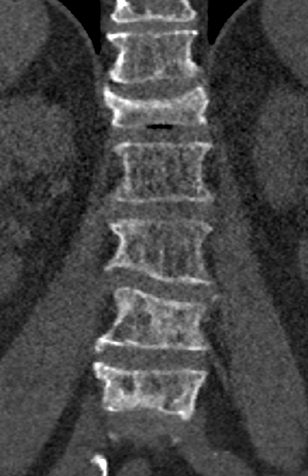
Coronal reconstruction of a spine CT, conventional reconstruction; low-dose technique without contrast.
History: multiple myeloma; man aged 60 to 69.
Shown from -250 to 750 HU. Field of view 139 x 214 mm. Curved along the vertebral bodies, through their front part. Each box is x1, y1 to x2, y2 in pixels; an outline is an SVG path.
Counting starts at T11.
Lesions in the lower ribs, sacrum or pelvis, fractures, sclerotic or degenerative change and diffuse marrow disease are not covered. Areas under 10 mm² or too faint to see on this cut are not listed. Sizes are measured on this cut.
Vertebrae in view: T11 to L5.
Recorded lesions:
0.8 x 0.5 cm focal osteolytic lesion, at x1=167 y1=64 x2=181 y2=77. Focal osteolytic lesion, 2.7 x 2.2 cm, in 2 parts (size of the first), outline M182 222L185 228H188L191 223L198 227L194 262L193 256L189 254L185 260V273L174 277L167 274L165 249L162 240L157 239L154 241L147 232L146 227L154 224L155 229L153 232L157 234L160 226L163 225L168 232L170 244L172 246L176 243L187 250L188 239L182 232Z and x1=147 y1=249 x2=159 y2=262. 2.3 x 1.5 cm focal osteolytic lesion, outline M139 296L144 299V303L138 309V313L143 311L146 316L150 315L153 330L147 337L143 334L142 324H139L137 327L128 324L127 327L129 332L126 339L124 341H120L118 338L115 339L113 337L114 330L127 314L138 305Z. Focal osteolytic lesion, 0.6 x 0.4 cm, at x1=171 y1=333 x2=183 y2=341. Focal osteolytic lesion, 0.8 x 0.6 cm, at x1=119 y1=377 x2=135 y2=390. 1.9 x 1.4 cm focal osteolytic lesion, outline M151 375L158 380L162 375H168L169 377L174 375L177 376V383L181 388V393L172 400L171 410L165 407L169 388L167 387L163 394L158 392L152 393V384L147 380V377Z.
Total: six focal osteolytic lesions. Largest: 2.7 x 2.2 cm.